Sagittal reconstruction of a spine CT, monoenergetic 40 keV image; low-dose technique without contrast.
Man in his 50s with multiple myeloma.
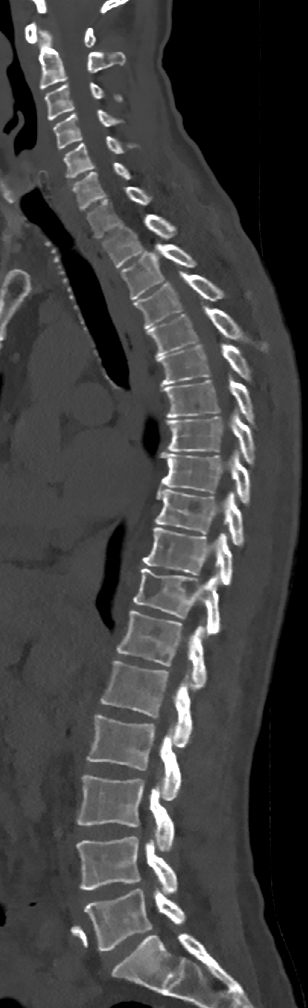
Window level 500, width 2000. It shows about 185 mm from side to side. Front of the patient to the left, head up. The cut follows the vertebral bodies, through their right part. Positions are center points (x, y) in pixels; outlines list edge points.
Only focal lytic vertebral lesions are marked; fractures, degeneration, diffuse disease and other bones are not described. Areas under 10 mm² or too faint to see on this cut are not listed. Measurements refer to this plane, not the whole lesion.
Vertebrae in view: C1 to L5.
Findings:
6 by 3 mm lytic lesion, at center (47, 63).
5 by 3 mm lytic lesion, at center (196, 405).
7 by 6 mm lytic lesion, at center (193, 505).
10 by 4 mm lytic lesion, at center (165, 545).
15 by 11 mm lytic lesion, at center (152, 586).
7 by 5 mm lytic lesion, at center (155, 630).
9 by 5 mm lytic lesion, at center (161, 657).